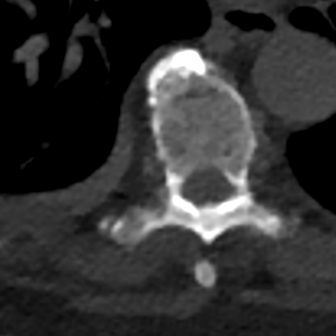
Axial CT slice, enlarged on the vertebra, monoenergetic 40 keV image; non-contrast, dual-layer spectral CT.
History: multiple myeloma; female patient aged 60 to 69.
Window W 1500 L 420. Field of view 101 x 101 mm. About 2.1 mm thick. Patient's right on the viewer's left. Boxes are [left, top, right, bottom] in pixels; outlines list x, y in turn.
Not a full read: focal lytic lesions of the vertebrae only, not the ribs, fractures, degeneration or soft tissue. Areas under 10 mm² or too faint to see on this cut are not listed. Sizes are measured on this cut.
Thoracic spine.
Vertebra: [114, 49, 279, 240].
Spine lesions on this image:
- Focal osteolytic lesion, 11 x 6 mm, at [161, 121, 185, 155].
- Focal osteolytic lesion, 7 x 3 mm, at [180, 88, 204, 99].